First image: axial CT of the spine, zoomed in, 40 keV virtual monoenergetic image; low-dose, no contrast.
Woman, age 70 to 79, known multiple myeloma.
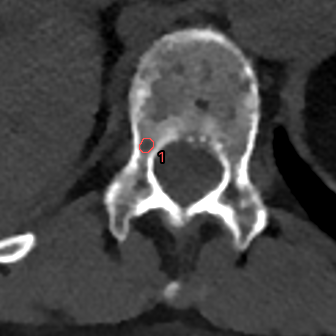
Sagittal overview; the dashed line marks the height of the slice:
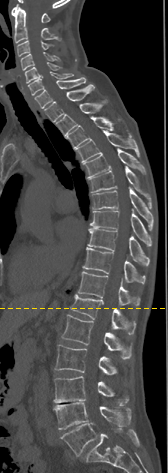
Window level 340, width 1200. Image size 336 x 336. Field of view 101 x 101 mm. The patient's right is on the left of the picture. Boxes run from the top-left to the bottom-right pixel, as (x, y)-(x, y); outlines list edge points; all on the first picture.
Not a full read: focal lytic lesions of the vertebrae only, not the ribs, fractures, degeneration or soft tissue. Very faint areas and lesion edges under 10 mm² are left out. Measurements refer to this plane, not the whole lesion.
Level: T12.
T12 lies at (104, 29)-(265, 248).
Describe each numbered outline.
1. Lytic lesion, 4 mm, at (140, 139)-(152, 151).